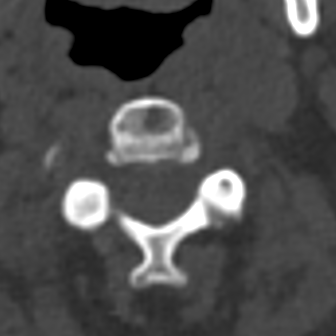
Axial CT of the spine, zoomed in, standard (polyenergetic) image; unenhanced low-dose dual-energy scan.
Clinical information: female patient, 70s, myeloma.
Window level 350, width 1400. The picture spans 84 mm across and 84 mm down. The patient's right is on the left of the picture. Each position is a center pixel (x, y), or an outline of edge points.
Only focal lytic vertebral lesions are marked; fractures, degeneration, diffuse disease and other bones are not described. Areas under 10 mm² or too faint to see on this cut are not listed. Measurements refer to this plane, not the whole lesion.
Cervical spine.
Levels in the slice: C2 and C3.
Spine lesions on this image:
- Osteolytic lesion, 0.7 x 0.6 cm, at center (155, 119).